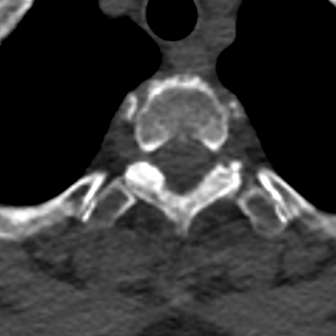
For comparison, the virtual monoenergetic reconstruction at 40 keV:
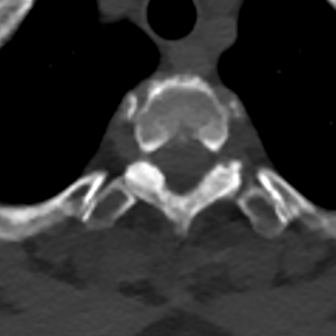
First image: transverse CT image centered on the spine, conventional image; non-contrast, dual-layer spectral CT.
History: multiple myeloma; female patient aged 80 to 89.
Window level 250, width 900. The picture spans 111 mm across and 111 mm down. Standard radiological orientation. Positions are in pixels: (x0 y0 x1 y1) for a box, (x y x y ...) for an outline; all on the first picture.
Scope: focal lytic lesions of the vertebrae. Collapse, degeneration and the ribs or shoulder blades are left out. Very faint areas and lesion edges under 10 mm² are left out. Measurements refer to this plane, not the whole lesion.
The slice lies in the thoracic spine.
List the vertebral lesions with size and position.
No lytic lesion was outlined on this cut.